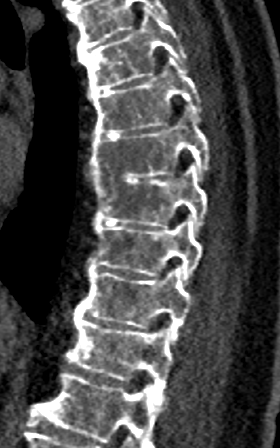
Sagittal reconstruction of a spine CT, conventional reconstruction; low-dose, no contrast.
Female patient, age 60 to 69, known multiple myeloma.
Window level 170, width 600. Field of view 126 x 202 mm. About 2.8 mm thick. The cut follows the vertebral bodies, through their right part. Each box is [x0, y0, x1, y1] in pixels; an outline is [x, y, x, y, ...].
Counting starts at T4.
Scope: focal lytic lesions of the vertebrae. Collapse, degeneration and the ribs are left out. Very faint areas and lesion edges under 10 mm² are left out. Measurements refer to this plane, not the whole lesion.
The image shows T4 to L1.
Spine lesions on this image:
| Label | Size on this cut | Position |
|---|---|---|
| lytic lesion | 10 by 8 mm | seen as 2 separate areas, of which the first was measured, [127, 50, 147, 66] and [121, 66, 130, 77] |
| lytic lesion | 29 by 19 mm | seen as 2 separate areas, of which the first was measured, outline [119, 141, 148, 143, 149, 150, 145, 160, 147, 169, 111, 170, 109, 173, 111, 191, 109, 192, 102, 185, 102, 168, 109, 166, 101, 162, 100, 149, 114, 148] and outline [120, 182, 132, 187, 132, 192, 143, 187, 147, 198, 153, 194, 155, 189, 158, 196, 165, 201, 161, 202, 157, 209, 153, 209, 149, 205, 144, 205, 137, 214, 127, 218, 119, 213, 118, 208, 113, 206, 113, 200, 117, 197, 115, 189] |
| lytic lesion | 14 by 8 mm | outline [123, 233, 128, 233, 133, 238, 133, 243, 130, 248, 115, 253, 111, 259, 108, 255, 110, 244, 112, 241, 121, 238] |
| lytic lesion | 18 by 14 mm | outline [111, 281, 117, 281, 119, 284, 121, 282, 126, 282, 137, 287, 134, 303, 123, 303, 116, 297, 114, 299, 112, 308, 116, 311, 113, 314, 106, 311, 108, 305, 104, 300, 111, 297, 113, 294, 113, 285] |
| lytic lesion | 7 by 6 mm | [142, 349, 156, 362] |
| lytic lesion | 8 by 4 mm | [136, 408, 145, 424] |